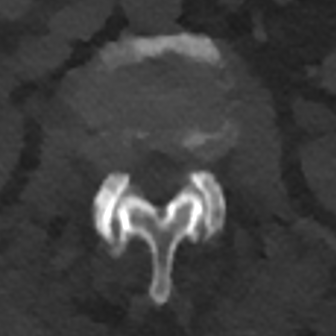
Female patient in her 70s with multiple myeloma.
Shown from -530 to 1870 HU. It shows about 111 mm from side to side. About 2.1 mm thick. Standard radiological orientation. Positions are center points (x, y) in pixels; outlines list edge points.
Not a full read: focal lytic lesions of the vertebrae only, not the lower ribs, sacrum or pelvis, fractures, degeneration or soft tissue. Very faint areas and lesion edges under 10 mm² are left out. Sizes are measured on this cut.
Transverse CT image centered on the spine, monoenergetic 40 keV image; non-contrast, dual-layer spectral CT.
The slice lies in the lumbar spine.
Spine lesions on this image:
No lytic lesion is recorded on this cut.